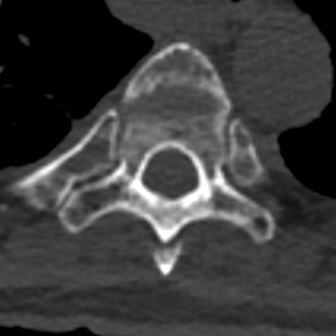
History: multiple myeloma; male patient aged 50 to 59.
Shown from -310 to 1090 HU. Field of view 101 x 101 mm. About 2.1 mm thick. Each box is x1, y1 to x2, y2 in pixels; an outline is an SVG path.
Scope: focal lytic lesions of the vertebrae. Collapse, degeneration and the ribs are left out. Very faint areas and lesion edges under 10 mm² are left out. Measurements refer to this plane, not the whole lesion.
Spine CT, axial close-up, conventional reconstruction; low-dose, no contrast.
Region: thoracic spine.
The slice cuts parts of T4 and T5.
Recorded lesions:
| Label | Size on this cut | Position |
|---|---|---|
| osteolytic lesion | 10 x 6 mm | x1=154 y1=52 x2=185 y2=70 |
| osteolytic lesion | 4 x 3 mm | x1=199 y1=119 x2=210 y2=130 |